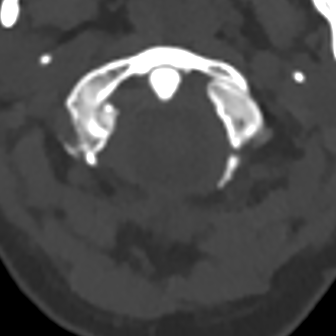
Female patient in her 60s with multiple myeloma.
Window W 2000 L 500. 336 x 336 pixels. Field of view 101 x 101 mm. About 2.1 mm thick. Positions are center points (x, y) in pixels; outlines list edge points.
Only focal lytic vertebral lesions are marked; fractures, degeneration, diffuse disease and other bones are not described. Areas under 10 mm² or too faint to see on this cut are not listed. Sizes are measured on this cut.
Axial CT of the spine, zoomed in, 40 keV virtual monoenergetic image; unenhanced low-dose dual-energy scan.
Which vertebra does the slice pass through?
The slice cuts parts of C1 and C2.
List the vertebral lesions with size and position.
No focal lytic lesion is marked on this image.